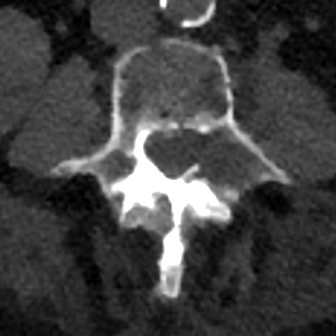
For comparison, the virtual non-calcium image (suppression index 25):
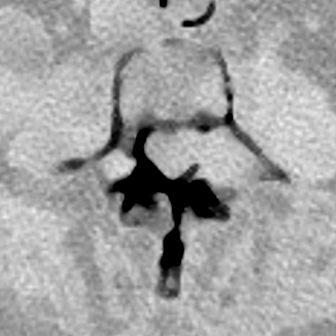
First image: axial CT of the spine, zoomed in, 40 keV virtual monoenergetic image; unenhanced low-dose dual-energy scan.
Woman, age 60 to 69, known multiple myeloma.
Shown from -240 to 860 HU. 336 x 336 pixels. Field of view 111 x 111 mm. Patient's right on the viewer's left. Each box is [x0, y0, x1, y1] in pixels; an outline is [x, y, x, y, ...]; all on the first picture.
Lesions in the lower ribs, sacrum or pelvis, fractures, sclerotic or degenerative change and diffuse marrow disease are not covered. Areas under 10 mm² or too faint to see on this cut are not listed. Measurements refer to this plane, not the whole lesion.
Region: lumbar spine.
The slice cuts parts of L3 and L4.
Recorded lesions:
| Label | Size on this cut | Position |
|---|---|---|
| focal osteolytic lesion | 14 mm | outline [212, 75, 215, 79, 215, 89, 226, 104, 226, 109, 222, 113, 208, 107, 210, 102, 204, 92, 201, 78, 208, 79] |